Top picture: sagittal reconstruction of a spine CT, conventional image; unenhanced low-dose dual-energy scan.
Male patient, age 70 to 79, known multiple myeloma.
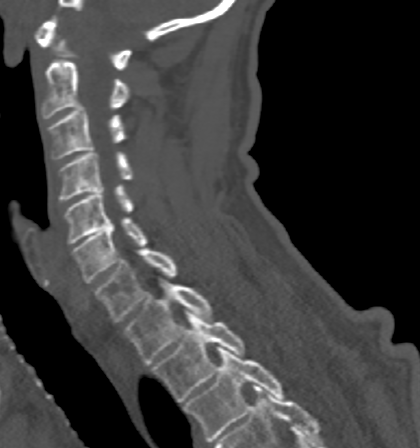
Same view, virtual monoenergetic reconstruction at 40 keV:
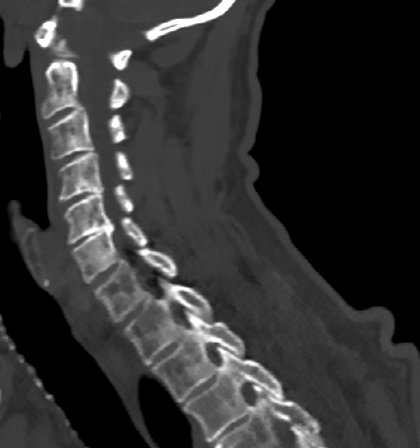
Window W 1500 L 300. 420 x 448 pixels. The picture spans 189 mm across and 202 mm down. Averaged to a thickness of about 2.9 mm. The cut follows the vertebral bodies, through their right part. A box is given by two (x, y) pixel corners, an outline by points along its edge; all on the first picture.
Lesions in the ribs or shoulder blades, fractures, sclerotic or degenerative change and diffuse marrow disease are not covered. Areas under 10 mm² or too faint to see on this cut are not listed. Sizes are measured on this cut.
The image shows C1 to T5.
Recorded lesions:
- Osteolytic lesion, 6 x 3 mm, at (60, 123)-(66, 134).
- Osteolytic lesion, 5 x 3 mm, at (84, 265)-(91, 274).
- Osteolytic lesion, 13 x 10 mm, outline (122, 274) (127, 274) (131, 280) (131, 287) (133, 289) (132, 296) (123, 290) (119, 290) (115, 294) (109, 294) (106, 290) (111, 284) (119, 284) (121, 282) (120, 275).
- Osteolytic lesion, 4 x 3 mm, at (114, 304)-(120, 313).
- Osteolytic lesion, 7 x 3 mm, at (132, 326)-(142, 337).
- Osteolytic lesion, 5 x 3 mm, at (176, 363)-(183, 373).
- Osteolytic lesion, 8 x 6 mm, at (254, 426)-(268, 442).